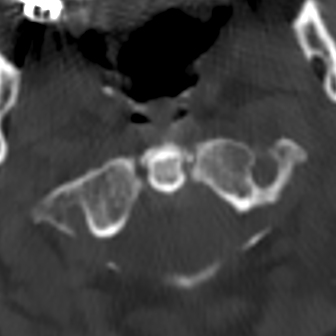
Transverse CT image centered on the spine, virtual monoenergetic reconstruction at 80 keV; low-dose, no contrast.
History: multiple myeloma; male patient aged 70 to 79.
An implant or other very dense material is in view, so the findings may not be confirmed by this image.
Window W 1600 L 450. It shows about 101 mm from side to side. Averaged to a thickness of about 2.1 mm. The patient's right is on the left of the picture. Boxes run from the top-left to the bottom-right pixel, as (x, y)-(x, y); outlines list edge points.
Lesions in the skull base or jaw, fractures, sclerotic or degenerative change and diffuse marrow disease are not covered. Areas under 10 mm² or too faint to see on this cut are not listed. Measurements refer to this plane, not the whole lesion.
The slice cuts parts of C1 and C2.
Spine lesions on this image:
No lytic lesion is recorded on this cut.